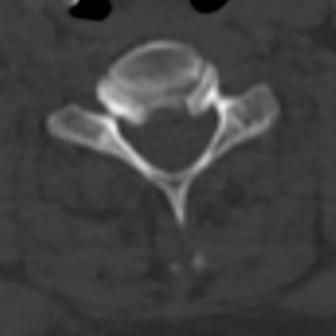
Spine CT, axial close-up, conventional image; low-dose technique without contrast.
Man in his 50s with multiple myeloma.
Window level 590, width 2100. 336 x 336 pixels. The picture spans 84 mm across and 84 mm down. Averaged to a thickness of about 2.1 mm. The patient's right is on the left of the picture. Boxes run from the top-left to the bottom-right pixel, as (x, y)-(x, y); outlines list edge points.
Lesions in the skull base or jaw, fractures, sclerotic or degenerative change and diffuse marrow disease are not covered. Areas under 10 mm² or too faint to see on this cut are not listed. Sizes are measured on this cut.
Cervical spine.
Levels in the slice: C5 and C6.
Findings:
No focal lytic lesion is marked on this image.